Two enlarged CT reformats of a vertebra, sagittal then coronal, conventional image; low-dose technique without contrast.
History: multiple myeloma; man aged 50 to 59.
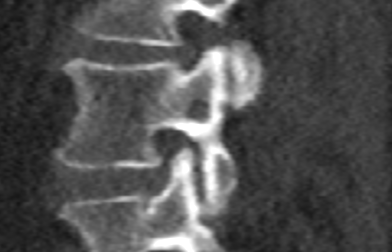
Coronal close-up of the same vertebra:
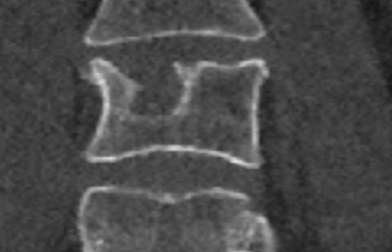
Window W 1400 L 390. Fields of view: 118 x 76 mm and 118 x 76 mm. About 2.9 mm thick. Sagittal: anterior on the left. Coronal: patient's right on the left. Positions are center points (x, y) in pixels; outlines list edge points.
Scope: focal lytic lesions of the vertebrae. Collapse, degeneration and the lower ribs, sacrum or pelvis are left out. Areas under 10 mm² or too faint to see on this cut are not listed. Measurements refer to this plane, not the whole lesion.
The pictures show the lumbar spine.
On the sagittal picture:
- Focal lytic lesion, 0.5 x 0.4 cm, at center (134, 114).
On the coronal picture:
- Focal lytic lesion, 0.7 x 0.3 cm, at center (236, 111).
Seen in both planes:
Sagittal center (134, 114) matches coronal center (236, 111); AP 4 mm, transverse 6 mm, craniocaudal 5 mm.